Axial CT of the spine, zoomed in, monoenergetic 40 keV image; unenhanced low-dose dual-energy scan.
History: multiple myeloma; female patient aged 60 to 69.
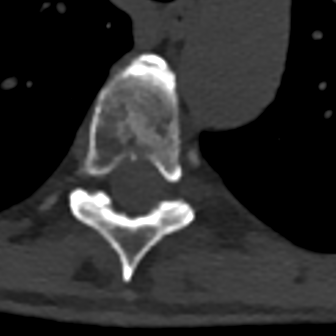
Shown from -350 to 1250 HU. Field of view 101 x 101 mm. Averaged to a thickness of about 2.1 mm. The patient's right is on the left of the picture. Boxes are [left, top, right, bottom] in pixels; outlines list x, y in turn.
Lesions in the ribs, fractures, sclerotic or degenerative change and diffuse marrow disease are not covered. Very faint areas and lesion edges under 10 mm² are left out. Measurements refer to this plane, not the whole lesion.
Thoracic spine.
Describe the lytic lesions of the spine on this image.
| Finding | Size | Location |
|---|---|---|
| lytic lesion | 10 x 7 mm | [98, 132, 122, 164] |